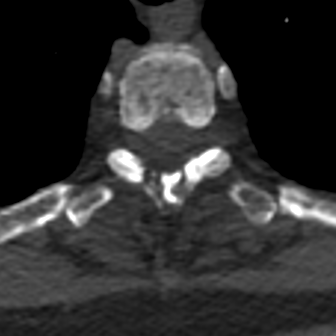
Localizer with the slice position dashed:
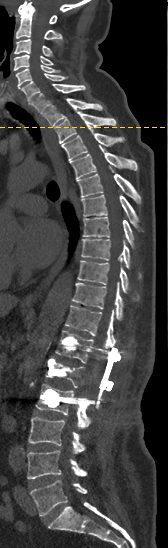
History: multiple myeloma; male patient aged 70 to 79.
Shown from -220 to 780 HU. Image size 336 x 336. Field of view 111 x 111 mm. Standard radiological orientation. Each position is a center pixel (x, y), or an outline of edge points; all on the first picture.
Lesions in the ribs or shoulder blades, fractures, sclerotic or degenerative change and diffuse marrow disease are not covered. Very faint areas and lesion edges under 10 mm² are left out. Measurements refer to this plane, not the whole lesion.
Top picture: axial CT of the spine, zoomed in, conventional image; low-dose technique without contrast.
The slice cuts parts of T2 and T3.
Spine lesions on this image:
No lytic lesion is recorded on this cut.